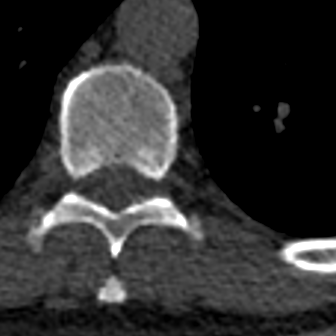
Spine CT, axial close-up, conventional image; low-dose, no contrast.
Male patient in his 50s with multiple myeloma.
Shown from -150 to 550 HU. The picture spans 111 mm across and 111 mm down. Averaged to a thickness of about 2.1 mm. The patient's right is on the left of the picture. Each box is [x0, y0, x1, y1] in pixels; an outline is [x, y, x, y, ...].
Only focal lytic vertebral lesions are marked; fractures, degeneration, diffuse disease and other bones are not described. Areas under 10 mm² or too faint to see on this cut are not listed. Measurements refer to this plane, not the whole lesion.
The slice lies in the thoracic spine.
Recorded lesions:
No lytic lesion was outlined on this cut.